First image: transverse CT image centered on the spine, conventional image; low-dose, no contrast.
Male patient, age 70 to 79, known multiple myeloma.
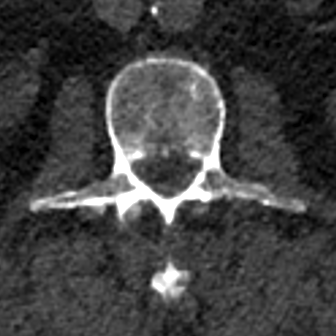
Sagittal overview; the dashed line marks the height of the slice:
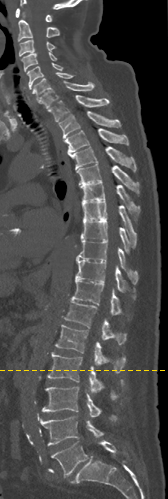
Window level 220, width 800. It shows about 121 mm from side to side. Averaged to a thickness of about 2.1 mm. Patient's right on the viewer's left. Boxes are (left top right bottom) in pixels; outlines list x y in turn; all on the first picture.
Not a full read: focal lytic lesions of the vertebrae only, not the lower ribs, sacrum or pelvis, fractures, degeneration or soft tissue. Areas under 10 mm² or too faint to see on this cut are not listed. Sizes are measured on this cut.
Levels in the slice: L1 and L2.
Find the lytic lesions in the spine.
7 by 5 mm focal osteolytic lesion, at (160 78 173 96).
Total: one focal osteolytic lesion.